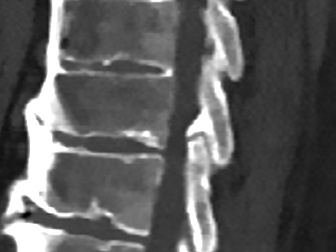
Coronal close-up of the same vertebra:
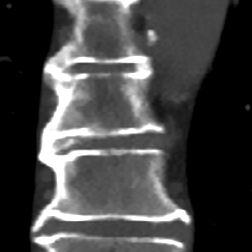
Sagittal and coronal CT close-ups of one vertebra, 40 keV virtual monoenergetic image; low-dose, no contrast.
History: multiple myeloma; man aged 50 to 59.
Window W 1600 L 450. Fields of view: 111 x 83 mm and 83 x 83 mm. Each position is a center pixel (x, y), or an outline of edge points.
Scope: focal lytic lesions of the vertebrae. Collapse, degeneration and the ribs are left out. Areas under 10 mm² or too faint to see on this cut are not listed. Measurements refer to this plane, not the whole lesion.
The pictures show the thoracic spine.
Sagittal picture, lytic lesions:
- Partly shown focal osteolytic lesion, outline (70, 0) (96, 0) (98, 6) (96, 14) (99, 22) (96, 32) (99, 42) (93, 52) (88, 55) (81, 55) (74, 48) (64, 48) (60, 43) (68, 34) (73, 18) (73, 14) (65, 10) (65, 4).
- 1.7 x 0.8 cm focal osteolytic lesion, outline (60, 75) (74, 76) (80, 81) (75, 92) (75, 107) (85, 117) (84, 120) (76, 118) (58, 90) (57, 78).
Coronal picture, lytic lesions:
1.4 x 1.0 cm focal osteolytic lesion, in 2 parts (size of the first), outline (95, 21) (107, 24) (115, 31) (118, 41) (117, 56) (106, 56) (87, 44) (84, 31) and center (99, 10).
1.6 x 1.0 cm focal osteolytic lesion, outline (96, 79) (106, 79) (107, 90) (114, 95) (120, 94) (120, 103) (125, 114) (122, 119) (115, 117) (113, 112) (107, 108) (103, 112) (95, 110) (92, 102) (96, 96).
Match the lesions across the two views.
Sagittal center (71, 97) matches coronal center (108, 99); AP 9 mm, transverse 11 mm, craniocaudal 15 mm.